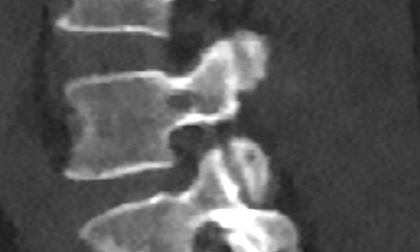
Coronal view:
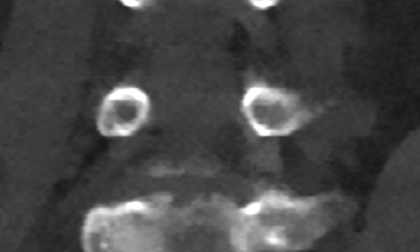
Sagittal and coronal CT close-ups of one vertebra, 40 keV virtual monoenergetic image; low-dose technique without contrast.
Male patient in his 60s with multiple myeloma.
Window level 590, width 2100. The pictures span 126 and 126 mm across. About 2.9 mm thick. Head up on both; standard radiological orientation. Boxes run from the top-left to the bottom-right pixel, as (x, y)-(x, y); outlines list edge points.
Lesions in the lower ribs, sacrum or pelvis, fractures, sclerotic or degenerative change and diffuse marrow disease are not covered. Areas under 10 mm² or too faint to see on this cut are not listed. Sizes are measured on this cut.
Region: lumbar spine.
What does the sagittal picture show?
Focal lytic lesion, 11 x 6 mm, outline (186, 92) (198, 95) (202, 100) (193, 101) (187, 110) (177, 110) (167, 104) (170, 96).
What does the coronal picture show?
Focal lytic lesion, 6 x 5 mm, at (117, 103)-(135, 121). Partly shown focal lytic lesion, outline (194, 228) (216, 232) (221, 238) (217, 241) (217, 248) (222, 250) (229, 245) (232, 251) (171, 251) (167, 248) (166, 243) (172, 238) (183, 238) (187, 235) (202, 238) (203, 234) (191, 232).
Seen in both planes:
Sagittal (167, 92)-(202, 110) matches coronal (117, 103)-(135, 121); AP 11 mm, transverse 6 mm, craniocaudal 6 mm.